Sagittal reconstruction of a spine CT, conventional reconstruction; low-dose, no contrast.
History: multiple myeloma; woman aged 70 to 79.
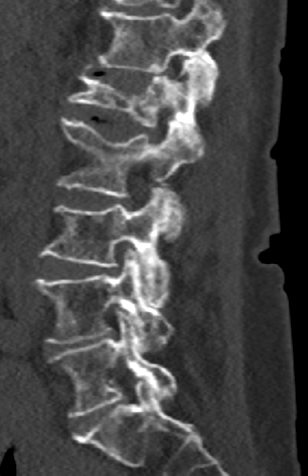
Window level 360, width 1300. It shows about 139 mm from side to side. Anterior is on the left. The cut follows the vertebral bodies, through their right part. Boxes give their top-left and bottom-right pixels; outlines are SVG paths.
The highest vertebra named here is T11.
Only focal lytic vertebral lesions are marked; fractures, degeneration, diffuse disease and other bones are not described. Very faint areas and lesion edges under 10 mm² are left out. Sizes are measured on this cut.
Vertebrae in view: T11 to L5.
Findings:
- 18 mm focal lytic lesion, outline M144 24L149 25V32L153 40L158 41L164 37L169 45L164 57H159V50L157 48L151 53L144 50V42L142 40V28Z.
- 8 mm focal lytic lesion, at x1=96 y1=145 x2=111 y2=152.
- 18 mm focal lytic lesion, outline M108 213H112V222L106 227V235L108 238L106 240H98L96 244V241L91 235L87 238L79 236L77 227L81 216H90V226L93 228L96 224L101 223Z.
- 24 mm focal lytic lesion, outline M89 287L104 288L106 290V298L102 300L101 308L93 314V322L89 331L84 335H80L77 323L78 313L68 307V292L76 290L78 293L77 297L82 299Z.
- 7 mm focal lytic lesion, at x1=90 y1=384 x2=102 y2=397.